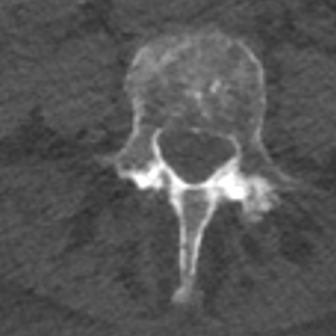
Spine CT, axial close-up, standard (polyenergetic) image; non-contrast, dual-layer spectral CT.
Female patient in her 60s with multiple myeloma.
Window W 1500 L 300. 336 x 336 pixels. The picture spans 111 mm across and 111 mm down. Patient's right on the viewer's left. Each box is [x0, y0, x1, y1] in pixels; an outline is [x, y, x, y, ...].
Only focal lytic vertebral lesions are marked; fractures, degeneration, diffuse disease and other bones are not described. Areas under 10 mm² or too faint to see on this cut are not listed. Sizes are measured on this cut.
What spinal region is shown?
Region: lumbar spine.
The slice passes through L4.
L4 lies at [103, 33, 297, 301].
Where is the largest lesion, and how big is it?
Focal lytic lesion, 1.9 x 1.2 cm, outline [237, 94, 245, 95, 250, 99, 247, 106, 250, 111, 247, 121, 250, 126, 248, 131, 250, 146, 246, 150, 242, 148, 237, 130, 227, 133, 213, 126, 214, 116, 222, 116, 229, 122, 233, 120, 238, 103]; attenuation near 60 HU.
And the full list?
Focal lytic lesion, 1.3 x 0.7 cm, at [142, 88, 164, 127]; attenuation near 60 HU.
Focal lytic lesion, 0.8 x 0.6 cm, at [178, 110, 199, 130].
Focal lytic lesion, 1.9 x 1.2 cm, outline [237, 94, 245, 95, 250, 99, 247, 106, 250, 111, 247, 121, 250, 126, 248, 131, 250, 146, 246, 150, 242, 148, 237, 130, 227, 133, 213, 126, 214, 116, 222, 116, 229, 122, 233, 120, 238, 103]; attenuation near 60 HU.